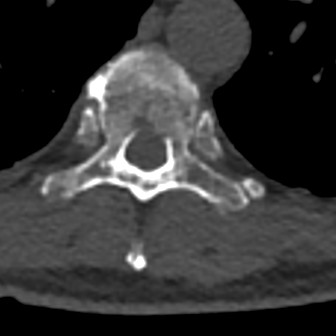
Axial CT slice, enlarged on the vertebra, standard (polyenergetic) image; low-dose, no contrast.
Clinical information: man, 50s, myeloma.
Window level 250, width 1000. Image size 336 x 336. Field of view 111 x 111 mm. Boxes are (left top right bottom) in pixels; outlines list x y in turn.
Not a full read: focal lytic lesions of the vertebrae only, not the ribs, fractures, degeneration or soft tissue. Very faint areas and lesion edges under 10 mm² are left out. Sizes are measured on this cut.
The slice lies in the thoracic spine.
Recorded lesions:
10 x 7 mm focal osteolytic lesion, outline (144 102 148 103 146 115 153 126 150 130 141 130 131 125 135 117 143 114).
Total: one focal osteolytic lesion.